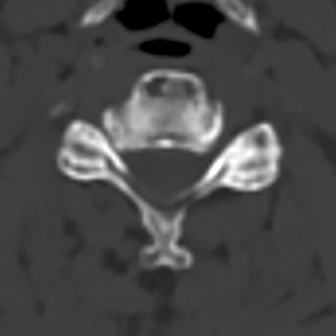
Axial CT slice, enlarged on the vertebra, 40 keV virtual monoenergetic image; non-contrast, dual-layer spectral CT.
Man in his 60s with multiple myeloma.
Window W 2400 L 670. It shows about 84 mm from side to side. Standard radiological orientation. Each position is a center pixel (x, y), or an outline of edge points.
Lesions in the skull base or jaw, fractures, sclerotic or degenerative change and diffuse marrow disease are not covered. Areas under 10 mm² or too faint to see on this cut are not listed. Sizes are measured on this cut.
Cervical spine.
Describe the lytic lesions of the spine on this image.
5 mm osteolytic lesion, at center (156, 86).
In all, one osteolytic lesion on this image.